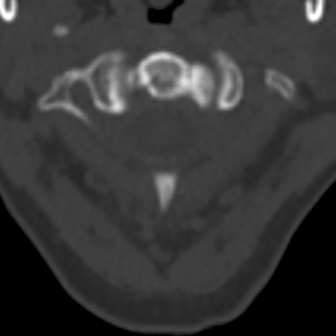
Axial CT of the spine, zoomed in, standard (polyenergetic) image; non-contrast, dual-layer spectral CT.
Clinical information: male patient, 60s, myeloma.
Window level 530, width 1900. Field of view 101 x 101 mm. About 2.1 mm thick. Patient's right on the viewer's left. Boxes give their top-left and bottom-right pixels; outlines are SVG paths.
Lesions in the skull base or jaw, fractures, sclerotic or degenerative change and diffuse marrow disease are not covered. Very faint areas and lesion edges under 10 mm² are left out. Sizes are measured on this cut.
The slice cuts parts of C1 and C2.
Findings:
No lytic lesion was outlined on this cut.